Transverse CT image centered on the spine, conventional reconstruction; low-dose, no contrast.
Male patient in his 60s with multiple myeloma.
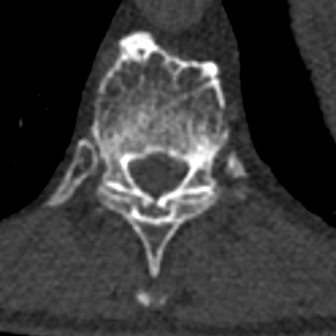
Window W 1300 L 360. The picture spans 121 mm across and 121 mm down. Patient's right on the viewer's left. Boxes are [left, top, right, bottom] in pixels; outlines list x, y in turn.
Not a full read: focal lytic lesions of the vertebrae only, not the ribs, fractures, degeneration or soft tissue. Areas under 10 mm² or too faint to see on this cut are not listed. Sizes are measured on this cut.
Region: thoracic spine.
Levels in the slice: T10 and T11.
Vertebra: [92, 32, 229, 207].
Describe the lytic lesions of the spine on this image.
Focal lytic lesion, 1.8 x 1.1 cm, seen as 4 separate areas, of which the first was measured, outline [154, 53, 161, 56, 159, 65, 167, 71, 170, 77, 169, 81, 164, 79, 154, 81, 147, 79, 142, 74, 137, 79, 136, 85, 128, 87, 122, 81, 120, 73, 128, 74, 132, 64, 147, 64], outline [189, 68, 199, 70, 199, 84, 191, 90, 183, 90, 177, 81, 179, 76], [100, 84, 120, 109] and [201, 89, 216, 105]; attenuation near 30 HU.
In all, one focal lytic lesion on this image.